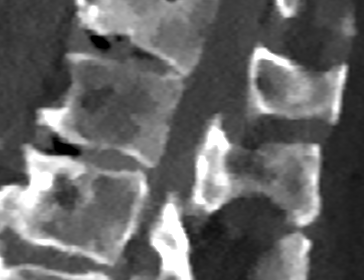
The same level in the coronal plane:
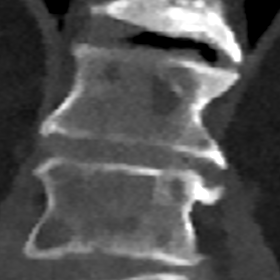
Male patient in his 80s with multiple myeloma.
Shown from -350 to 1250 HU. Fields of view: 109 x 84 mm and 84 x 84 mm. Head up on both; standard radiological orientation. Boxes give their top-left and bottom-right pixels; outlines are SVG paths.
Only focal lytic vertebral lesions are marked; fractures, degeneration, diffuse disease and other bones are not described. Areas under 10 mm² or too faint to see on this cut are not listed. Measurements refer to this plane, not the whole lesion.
Two enlarged CT reformats of a vertebra, sagittal then coronal, virtual monoenergetic reconstruction at 40 keV; non-contrast, dual-layer spectral CT.
Thoracic and lumbar spine.
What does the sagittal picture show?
11 by 6 mm focal osteolytic lesion, outline M92 86H110L113 91L97 110L89 112L82 106V96Z. 11 by 8 mm focal osteolytic lesion, outline M60 174L66 175L77 191L74 205L68 209L63 208L52 198L59 188L56 178Z.
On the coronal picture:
12 by 8 mm focal osteolytic lesion, outline M156 78L165 82L180 100L174 110L165 116H159L153 111V81Z. Focal osteolytic lesion, 11 by 9 mm, outline M49 218L61 221L67 231V241L57 246L39 248L36 246V234Z.
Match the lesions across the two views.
Sagittal x1=82 y1=86 x2=113 y2=112 matches coronal x1=153 y1=78 x2=180 y2=116; AP 9 mm, transverse 8 mm, craniocaudal 12 mm.